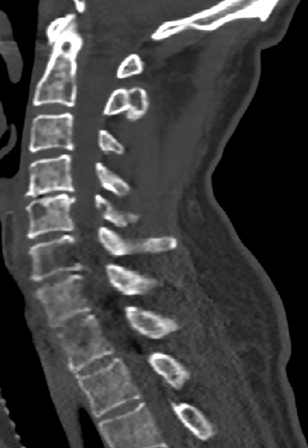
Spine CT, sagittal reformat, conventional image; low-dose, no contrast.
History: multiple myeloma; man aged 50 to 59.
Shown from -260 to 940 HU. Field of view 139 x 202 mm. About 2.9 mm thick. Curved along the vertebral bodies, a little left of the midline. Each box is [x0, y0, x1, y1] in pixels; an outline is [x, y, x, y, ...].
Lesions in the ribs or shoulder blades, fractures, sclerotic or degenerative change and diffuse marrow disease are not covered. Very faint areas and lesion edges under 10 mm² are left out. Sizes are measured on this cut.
Vertebrae in view: C1 to T3.
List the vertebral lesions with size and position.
Lytic lesion, 7 by 4 mm, seen as 2 separate areas, of which the first was measured, [63, 82, 71, 96] and [46, 72, 54, 82].
Lytic lesion, 8 by 6 mm, at [33, 203, 45, 219].
Lytic lesion, 18 by 11 mm, outline [65, 243, 69, 243, 75, 248, 77, 262, 70, 266, 55, 265, 51, 270, 43, 272, 42, 258, 46, 255, 51, 255, 55, 247].
Lytic lesion, 9 by 5 mm, at [74, 279, 86, 296].
Lytic lesion, 6 by 5 mm, at [78, 337, 88, 350].